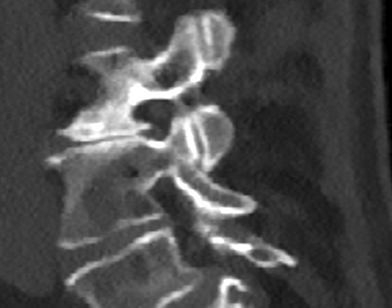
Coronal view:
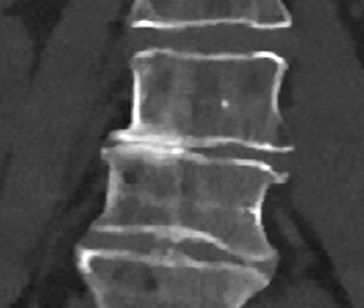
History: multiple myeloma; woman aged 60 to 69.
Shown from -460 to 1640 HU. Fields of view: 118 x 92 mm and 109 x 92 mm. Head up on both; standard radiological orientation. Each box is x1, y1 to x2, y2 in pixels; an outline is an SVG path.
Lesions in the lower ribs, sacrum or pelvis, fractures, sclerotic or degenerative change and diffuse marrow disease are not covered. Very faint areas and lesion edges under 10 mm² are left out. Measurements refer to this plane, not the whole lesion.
Sagittal and coronal CT close-ups of one vertebra, monoenergetic 40 keV image; non-contrast, dual-layer spectral CT.
Lumbar spine.
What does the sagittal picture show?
Lytic lesion, 5 x 4 mm, at x1=122 y1=166 x2=137 y2=178. Lytic lesion, 6 x 5 mm, at x1=133 y1=201 x2=153 y2=216. 7 x 5 mm lytic lesion, at x1=130 y1=255 x2=149 y2=276.
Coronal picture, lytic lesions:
Lytic lesion, partly shown, at x1=153 y1=0 x2=172 y2=12. 14 x 8 mm lytic lesion, at x1=190 y1=67 x2=218 y2=112. Lytic lesion, 5 x 3 mm, at x1=123 y1=171 x2=138 y2=182.
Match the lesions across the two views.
The lesion at x1=122 y1=166 x2=137 y2=178 (sagittal) is the one at x1=123 y1=171 x2=138 y2=182 (coronal): 5 mm front to back, 5 mm side to side, 4 mm tall.